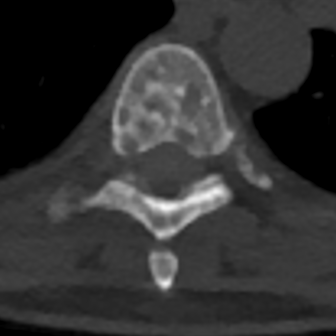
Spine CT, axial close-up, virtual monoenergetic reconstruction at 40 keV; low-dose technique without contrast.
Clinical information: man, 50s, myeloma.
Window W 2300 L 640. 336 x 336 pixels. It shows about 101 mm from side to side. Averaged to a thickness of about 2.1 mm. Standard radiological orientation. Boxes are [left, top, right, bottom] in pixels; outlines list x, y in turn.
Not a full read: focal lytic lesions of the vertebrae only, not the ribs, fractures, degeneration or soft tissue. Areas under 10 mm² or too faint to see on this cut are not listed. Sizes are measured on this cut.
Thoracic spine.
The slice cuts parts of T6 and T7.
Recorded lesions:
| Finding | Size | Location |
|---|---|---|
| osteolytic lesion | 6 x 4 mm | seen as 2 separate areas, of which the first was measured, [124, 138, 138, 156] and [119, 109, 128, 124] |
| osteolytic lesion | 6 x 4 mm | [178, 129, 193, 146] |
| osteolytic lesion | 10 x 6 mm | [181, 83, 200, 115] |